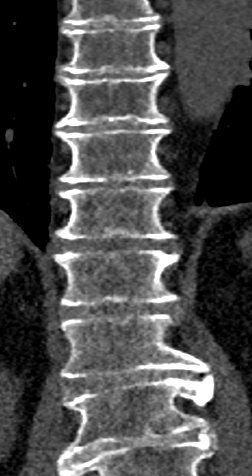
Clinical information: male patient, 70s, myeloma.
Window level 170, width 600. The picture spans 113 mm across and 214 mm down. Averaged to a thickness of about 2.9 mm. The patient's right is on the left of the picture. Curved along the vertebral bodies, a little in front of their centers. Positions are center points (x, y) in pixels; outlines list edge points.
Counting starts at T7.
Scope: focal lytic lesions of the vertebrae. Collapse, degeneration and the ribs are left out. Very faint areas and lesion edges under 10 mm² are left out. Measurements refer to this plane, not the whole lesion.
Spine CT, coronal reformat, conventional image; low-dose, no contrast.
Levels shown: T7 to L3.
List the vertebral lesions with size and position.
Osteolytic lesion, 1.1 x 0.6 cm, at center (97, 149); attenuation near 50 HU.
Summary: one osteolytic lesion.